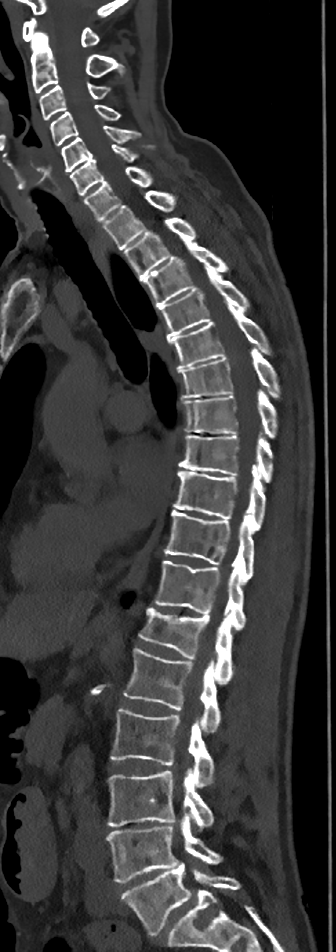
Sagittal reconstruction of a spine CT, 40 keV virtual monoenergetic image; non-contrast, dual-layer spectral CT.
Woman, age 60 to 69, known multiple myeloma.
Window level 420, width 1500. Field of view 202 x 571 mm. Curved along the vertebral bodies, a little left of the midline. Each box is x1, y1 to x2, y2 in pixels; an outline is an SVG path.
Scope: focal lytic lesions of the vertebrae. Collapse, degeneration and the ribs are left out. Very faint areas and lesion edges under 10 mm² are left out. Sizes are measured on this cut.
Levels shown: C1 to L5.
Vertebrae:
C1: x1=22 y1=18 x2=98 y2=47; C2: x1=30 y1=33 x2=123 y2=92; C3: x1=39 y1=83 x2=110 y2=119; C4: x1=50 y1=106 x2=120 y2=145; C5: x1=61 y1=126 x2=138 y2=171; C6: x1=70 y1=145 x2=135 y2=195; C7: x1=84 y1=166 x2=152 y2=220; T1: x1=103 y1=191 x2=174 y2=248; T2: x1=124 y1=217 x2=195 y2=278; T3: x1=141 y1=240 x2=226 y2=304; T4: x1=159 y1=266 x2=247 y2=336; T5: x1=167 y1=304 x2=268 y2=368; T6: x1=179 y1=350 x2=279 y2=396; T7: x1=185 y1=391 x2=276 y2=437; T8: x1=179 y1=436 x2=272 y2=482; T9: x1=174 y1=466 x2=265 y2=530; T10: x1=165 y1=511 x2=253 y2=581; T11: x1=155 y1=560 x2=245 y2=629; T12: x1=139 y1=607 x2=232 y2=683; L1: x1=124 y1=649 x2=220 y2=732; L2: x1=111 y1=709 x2=213 y2=786; L3: x1=109 y1=771 x2=213 y2=828; L4: x1=108 y1=815 x2=221 y2=881; L5: x1=122 y1=865 x2=238 y2=934
Lesions:
1.4 x 0.4 cm focal lytic lesion, at x1=133 y1=249 x2=145 y2=269. 1.5 x 0.7 cm focal lytic lesion, at x1=145 y1=238 x2=159 y2=259. 1.2 x 0.3 cm focal lytic lesion, at x1=153 y1=279 x2=163 y2=296. Focal lytic lesion, 0.7 x 0.2 cm, at x1=208 y1=258 x2=217 y2=265. Focal lytic lesion, 0.8 x 0.3 cm, at x1=196 y1=450 x2=200 y2=463. 0.6 x 0.4 cm focal lytic lesion, at x1=195 y1=541 x2=202 y2=550. Focal lytic lesion, 0.7 x 0.3 cm, at x1=207 y1=546 x2=214 y2=556. 1.0 x 0.6 cm focal lytic lesion, at x1=153 y1=620 x2=167 y2=634. Focal lytic lesion, 1.0 x 0.4 cm, at x1=131 y1=723 x2=140 y2=739. 1.2 x 0.7 cm focal lytic lesion, at x1=155 y1=787 x2=167 y2=807.
Summary: ten focal lytic lesions.